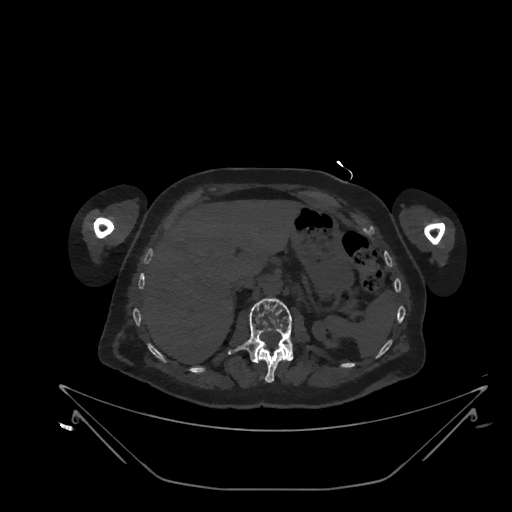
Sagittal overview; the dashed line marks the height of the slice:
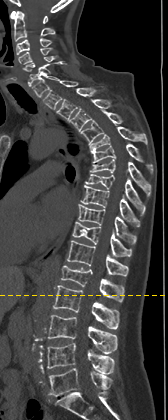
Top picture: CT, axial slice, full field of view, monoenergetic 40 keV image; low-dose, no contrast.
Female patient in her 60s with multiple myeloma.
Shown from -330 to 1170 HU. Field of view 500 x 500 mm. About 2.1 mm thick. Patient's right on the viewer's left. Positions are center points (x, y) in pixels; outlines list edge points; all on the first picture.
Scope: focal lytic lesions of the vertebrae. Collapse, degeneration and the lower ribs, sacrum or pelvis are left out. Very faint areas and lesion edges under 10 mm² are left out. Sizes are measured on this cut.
The slice cuts parts of L1 and L2.
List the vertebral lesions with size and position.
3.6 x 2.5 cm osteolytic lesion, in 3 parts (size of the first), outline (261, 304) (263, 305) (263, 310) (261, 313) (258, 312) (254, 318) (255, 322) (258, 324) (260, 323) (259, 318) (266, 314) (267, 310) (271, 311) (272, 313) (278, 305) (286, 311) (287, 316) (283, 316) (280, 320) (280, 323) (277, 323) (279, 322) (278, 318) (275, 319) (274, 317) (269, 316) (268, 318) (274, 327) (268, 327) (268, 323) (264, 319) (261, 322) (261, 324) (264, 325) (264, 327) (262, 329) (256, 329) (255, 328) (257, 324) (252, 322) (252, 313) (255, 308) (258, 311), center (285, 325) and center (272, 303).
In all, one osteolytic lesion on this image.